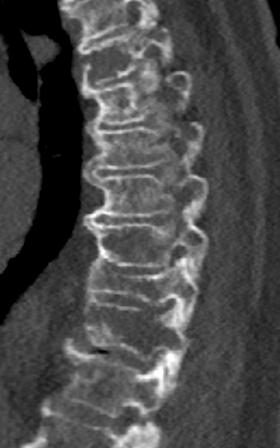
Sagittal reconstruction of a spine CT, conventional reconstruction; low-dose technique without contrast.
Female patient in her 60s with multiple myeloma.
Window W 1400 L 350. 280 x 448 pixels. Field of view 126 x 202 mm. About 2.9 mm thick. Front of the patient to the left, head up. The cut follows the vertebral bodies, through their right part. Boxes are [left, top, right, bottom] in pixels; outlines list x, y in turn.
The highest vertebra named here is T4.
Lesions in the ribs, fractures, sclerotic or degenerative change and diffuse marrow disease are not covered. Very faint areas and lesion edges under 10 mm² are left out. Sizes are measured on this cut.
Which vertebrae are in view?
The image shows T4 to L1.
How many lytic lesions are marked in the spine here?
Nine osteolytic lesions.
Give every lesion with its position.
21 mm osteolytic lesion, at [88, 46, 130, 80]; mean about 70 HU.
5 mm osteolytic lesion, at [118, 101, 127, 107].
27 mm osteolytic lesion, at [105, 229, 164, 261]; mean about 60 HU.
15 mm osteolytic lesion, outline [144, 281, 153, 283, 158, 289, 164, 290, 161, 291, 156, 298, 150, 298, 138, 288, 131, 287, 133, 283]; mean about 50 HU.
40 mm osteolytic lesion, outline [101, 307, 138, 313, 144, 330, 168, 329, 175, 335, 175, 341, 167, 345, 153, 346, 149, 353, 144, 353, 122, 341, 122, 336, 112, 331, 105, 322, 100, 325, 92, 322, 94, 319, 92, 311]; mean about 40 HU.
9 mm osteolytic lesion, at [76, 365, 95, 377].
15 mm osteolytic lesion, outline [111, 370, 118, 372, 115, 373, 121, 377, 109, 378, 108, 381, 110, 385, 106, 386, 104, 389, 111, 390, 112, 393, 110, 397, 99, 398, 98, 395, 93, 392, 94, 386, 100, 380, 107, 377]; mean about 40 HU.
6 mm osteolytic lesion, at [136, 385, 147, 397].
Partly shown osteolytic lesion, in 2 parts, [48, 427, 108, 447] and [48, 420, 57, 432]; mean about 70 HU.